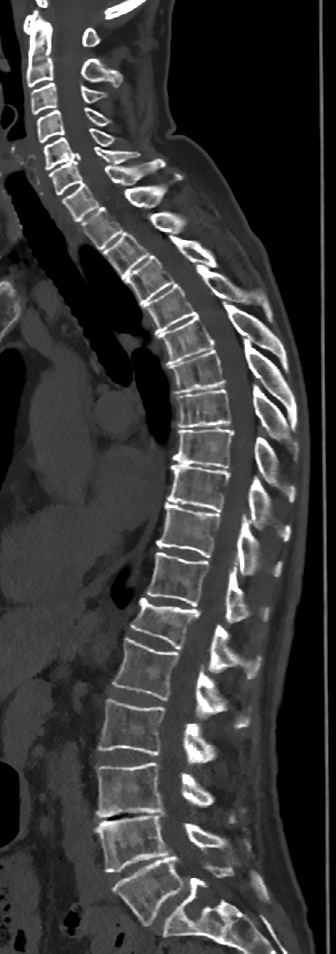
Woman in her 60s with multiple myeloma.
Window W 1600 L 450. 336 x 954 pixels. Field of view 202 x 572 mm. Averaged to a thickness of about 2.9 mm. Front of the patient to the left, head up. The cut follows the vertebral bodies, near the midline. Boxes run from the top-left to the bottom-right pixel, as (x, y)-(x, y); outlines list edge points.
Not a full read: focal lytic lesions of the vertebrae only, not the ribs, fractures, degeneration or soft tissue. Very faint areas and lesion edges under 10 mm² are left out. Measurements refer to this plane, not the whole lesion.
Sagittal CT reformat of the spine, monoenergetic 40 keV image; non-contrast, dual-layer spectral CT.
Vertebrae in view: C1 to L5.
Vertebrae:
C1: (24, 10)-(99, 46)
C2: (27, 19)-(122, 87)
C3: (30, 83)-(106, 113)
C4: (37, 108)-(110, 142)
C5: (43, 129)-(116, 169)
C6: (50, 147)-(139, 194)
C7: (63, 159)-(164, 220)
T1: (82, 175)-(180, 248)
T2: (104, 212)-(182, 278)
T3: (125, 237)-(215, 303)
T4: (144, 265)-(271, 331)
T5: (157, 304)-(286, 370)
T6: (168, 340)-(296, 427)
T7: (178, 386)-(296, 448)
T8: (174, 430)-(294, 500)
T9: (169, 466)-(290, 539)
T10: (157, 504)-(281, 574)
T11: (147, 552)-(267, 622)
T12: (131, 598)-(259, 678)
L1: (113, 639)-(248, 726)
L2: (99, 699)-(212, 762)
L3: (97, 763)-(232, 818)
L4: (97, 817)-(225, 870)
L5: (114, 857)-(182, 925)
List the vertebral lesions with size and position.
Focal lytic lesion, 9 mm, at (32, 56)-(45, 65). Focal lytic lesion, 5 mm, at (51, 154)-(58, 161). 14 mm focal lytic lesion, seen as 2 separate areas, of which the first was measured, (112, 250)-(127, 271) and (125, 237)-(140, 254). 15 mm focal lytic lesion, at (134, 275)-(146, 298). Focal lytic lesion, 12 mm, at (187, 249)-(205, 259). 14 mm focal lytic lesion, at (154, 304)-(166, 326). Focal lytic lesion, 10 mm, at (191, 365)-(199, 381). 16 mm focal lytic lesion, at (205, 358)-(220, 383). 14 mm focal lytic lesion, at (183, 402)-(195, 423). Focal lytic lesion, 12 mm, at (189, 437)-(204, 456). 5 mm focal lytic lesion, at (185, 487)-(191, 493). Focal lytic lesion, 11 mm, at (154, 576)-(171, 590). Focal lytic lesion, 5 mm, at (112, 739)-(117, 744). Focal lytic lesion, 8 mm, at (137, 739)-(146, 747). Focal lytic lesion, 5 mm, at (104, 774)-(111, 781). 25 mm focal lytic lesion, at (135, 766)-(156, 806). 17 mm focal lytic lesion, at (134, 824)-(155, 847). Focal lytic lesion, 5 mm, seen as 2 separate areas, of which the first was measured, (138, 906)-(145, 913) and (144, 913)-(150, 920). Focal lytic lesion, 5 mm, at (155, 889)-(159, 896).
In all, 19 focal lytic lesions on this image. Largest: 25 mm.